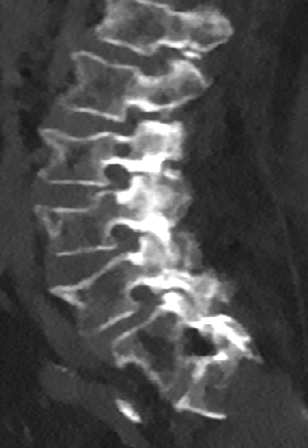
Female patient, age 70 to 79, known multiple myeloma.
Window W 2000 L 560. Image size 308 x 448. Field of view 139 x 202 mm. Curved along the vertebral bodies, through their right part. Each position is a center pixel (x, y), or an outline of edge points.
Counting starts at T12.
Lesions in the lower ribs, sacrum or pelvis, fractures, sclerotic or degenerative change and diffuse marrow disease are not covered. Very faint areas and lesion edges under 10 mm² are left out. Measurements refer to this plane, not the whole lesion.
Sagittal CT reformat of the spine, monoenergetic 40 keV image; unenhanced low-dose dual-energy scan.
The image shows T12 to L5.
Spine lesions on this image:
[{"label": "lytic lesion", "size": "12 mm", "location": "center (148, 29)"},
{"label": "lytic lesion", "size": "12 mm", "location": "center (77, 158)"},
{"label": "lytic lesion", "size": "14 mm", "location": "center (105, 286)"},
{"label": "lytic lesion", "size": "23 mm", "location": "center (155, 351)"}]